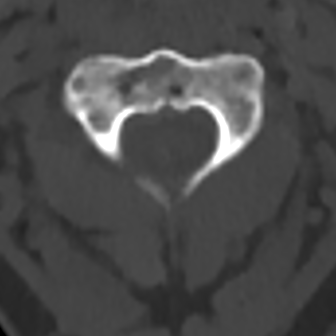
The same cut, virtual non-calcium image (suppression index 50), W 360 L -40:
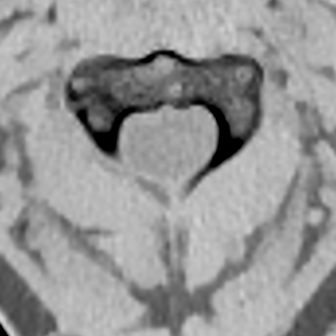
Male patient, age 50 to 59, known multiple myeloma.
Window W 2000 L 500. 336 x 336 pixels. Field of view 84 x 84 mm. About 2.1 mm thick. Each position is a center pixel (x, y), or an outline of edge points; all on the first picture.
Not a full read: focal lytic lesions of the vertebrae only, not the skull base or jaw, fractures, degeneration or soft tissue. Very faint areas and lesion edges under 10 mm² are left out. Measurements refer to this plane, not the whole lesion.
First image: spine CT, axial close-up, 40 keV virtual monoenergetic image; low-dose technique without contrast.
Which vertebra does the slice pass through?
This is C2.
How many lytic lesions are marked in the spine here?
One osteolytic lesion.
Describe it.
16 by 6 mm osteolytic lesion, outline (160, 58) (173, 61) (172, 68) (163, 77) (141, 81) (126, 93) (120, 92) (112, 84) (112, 79) (124, 71) (148, 66).